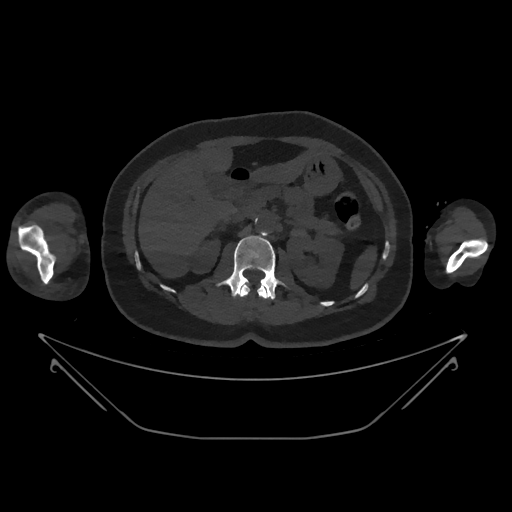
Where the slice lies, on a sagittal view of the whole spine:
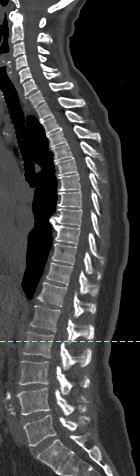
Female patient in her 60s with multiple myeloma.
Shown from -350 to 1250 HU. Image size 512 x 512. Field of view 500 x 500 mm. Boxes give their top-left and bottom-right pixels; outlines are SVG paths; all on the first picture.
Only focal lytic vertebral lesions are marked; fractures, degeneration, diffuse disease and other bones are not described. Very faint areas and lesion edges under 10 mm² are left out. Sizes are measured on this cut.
First image: CT, axial slice, full field of view, 40 keV virtual monoenergetic image; low-dose technique without contrast.
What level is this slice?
The slice cuts parts of L1 and L2.
Vertebra: x1=217 y1=236 x2=283 y2=298.
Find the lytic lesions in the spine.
No lytic lesion is recorded on this cut.